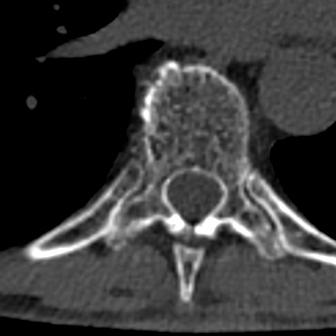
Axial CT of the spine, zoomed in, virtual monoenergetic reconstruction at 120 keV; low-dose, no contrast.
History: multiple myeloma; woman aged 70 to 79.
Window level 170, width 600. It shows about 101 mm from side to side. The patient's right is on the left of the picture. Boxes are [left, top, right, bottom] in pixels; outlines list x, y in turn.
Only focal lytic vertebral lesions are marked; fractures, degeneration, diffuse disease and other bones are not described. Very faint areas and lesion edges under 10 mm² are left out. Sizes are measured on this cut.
The slice lies in the thoracic spine.
The slice cuts parts of T8 and T9.
Spine lesions on this image:
| Label | Size on this cut | Position |
|---|---|---|
| lytic lesion | 6 mm | [151, 139, 161, 158] |
| lytic lesion | 6 mm | [212, 130, 227, 147] |